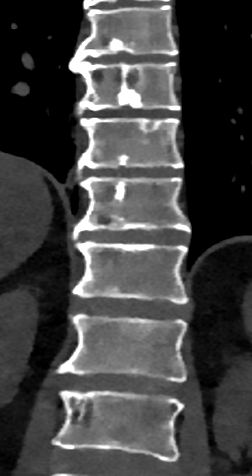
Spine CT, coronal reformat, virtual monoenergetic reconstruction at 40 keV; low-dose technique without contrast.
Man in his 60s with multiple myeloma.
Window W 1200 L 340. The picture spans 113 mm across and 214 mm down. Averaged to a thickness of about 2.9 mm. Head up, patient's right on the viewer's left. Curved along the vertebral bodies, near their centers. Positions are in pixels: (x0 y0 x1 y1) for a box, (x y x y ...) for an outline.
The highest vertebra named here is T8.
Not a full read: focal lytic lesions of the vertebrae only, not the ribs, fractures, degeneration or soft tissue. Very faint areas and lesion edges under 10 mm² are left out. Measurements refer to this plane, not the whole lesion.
The image shows T8 to L2.
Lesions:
- Focal lytic lesion, 5 x 4 mm, at (94 71 103 81).
- Focal lytic lesion, 6 x 4 mm, at (98 214 110 223).
- Focal lytic lesion, 10 x 4 mm, seen as 2 separate areas, of which the first was measured, (83 404 92 425) and (72 410 78 423).